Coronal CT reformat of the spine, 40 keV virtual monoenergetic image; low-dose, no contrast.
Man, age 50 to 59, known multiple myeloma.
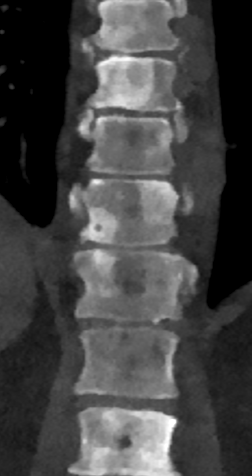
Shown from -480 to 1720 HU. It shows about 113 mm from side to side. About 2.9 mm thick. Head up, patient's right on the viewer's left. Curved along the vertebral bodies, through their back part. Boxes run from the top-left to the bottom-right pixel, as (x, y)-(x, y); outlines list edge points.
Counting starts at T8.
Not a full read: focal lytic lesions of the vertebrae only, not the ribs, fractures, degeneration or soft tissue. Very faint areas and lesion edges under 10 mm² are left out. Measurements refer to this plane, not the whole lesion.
The image shows T8 to L2.
Vertebrae:
T8: (94, 0)-(177, 51); T9: (89, 56)-(179, 111); T10: (87, 115)-(173, 174); T11: (81, 178)-(177, 245); T12: (74, 249)-(184, 321); L1: (74, 328)-(177, 398); L2: (69, 407)-(177, 475)
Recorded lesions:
No lytic lesion was outlined on this cut.